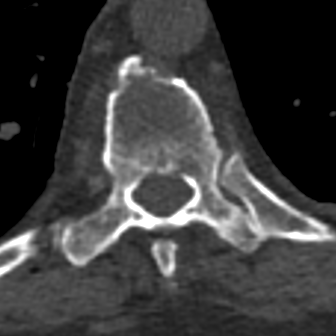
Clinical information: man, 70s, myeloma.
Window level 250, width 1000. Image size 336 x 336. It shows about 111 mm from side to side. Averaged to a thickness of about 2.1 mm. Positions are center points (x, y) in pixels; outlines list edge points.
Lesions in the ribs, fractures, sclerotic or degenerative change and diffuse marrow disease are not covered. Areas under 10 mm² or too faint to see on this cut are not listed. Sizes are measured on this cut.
Spine CT, axial close-up, standard (polyenergetic) image; low-dose, no contrast.
Region: thoracic spine.
The slice cuts parts of T9 and T10.
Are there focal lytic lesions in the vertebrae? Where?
[{"label": "lytic lesion", "size": "26 mm", "location": "outline (132, 75) (147, 75) (155, 84) (174, 88) (186, 101) (186, 126) (161, 134) (145, 147) (138, 143) (122, 145) (116, 106) (130, 86) (129, 76)"},
{"label": "lytic lesion", "size": "8 mm", "location": "center (189, 166)"}]